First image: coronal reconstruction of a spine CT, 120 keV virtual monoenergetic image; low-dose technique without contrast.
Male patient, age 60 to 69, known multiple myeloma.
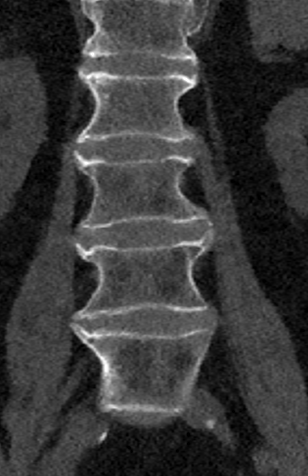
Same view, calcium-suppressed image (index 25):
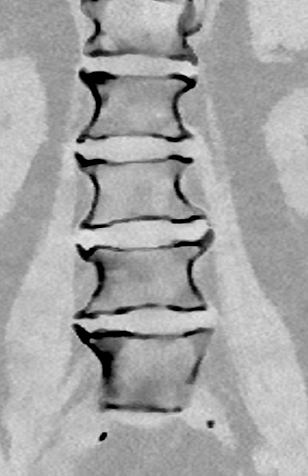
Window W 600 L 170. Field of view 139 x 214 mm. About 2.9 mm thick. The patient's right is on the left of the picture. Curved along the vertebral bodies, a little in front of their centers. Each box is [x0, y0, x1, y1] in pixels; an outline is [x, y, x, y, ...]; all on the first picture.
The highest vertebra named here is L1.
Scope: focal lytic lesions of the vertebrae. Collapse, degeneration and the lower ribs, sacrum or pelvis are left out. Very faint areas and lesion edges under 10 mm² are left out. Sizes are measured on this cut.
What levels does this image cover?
Levels shown: L1 to L5.
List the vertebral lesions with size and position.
- Focal lytic lesion, partly visible, outline [109, 0, 154, 0, 164, 5, 183, 2, 182, 11, 175, 19, 175, 39, 171, 47, 166, 48, 160, 40, 153, 44, 148, 33, 144, 34, 143, 46, 130, 43, 127, 28, 124, 39, 113, 30, 110, 34, 114, 38, 110, 39, 102, 25, 105, 12, 101, 8].
- Focal lytic lesion, 7 by 5 mm, at [152, 198, 164, 209].